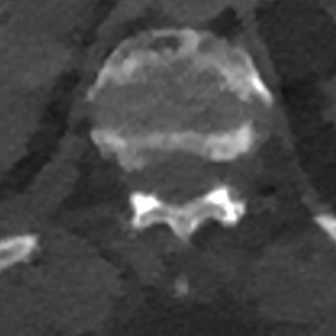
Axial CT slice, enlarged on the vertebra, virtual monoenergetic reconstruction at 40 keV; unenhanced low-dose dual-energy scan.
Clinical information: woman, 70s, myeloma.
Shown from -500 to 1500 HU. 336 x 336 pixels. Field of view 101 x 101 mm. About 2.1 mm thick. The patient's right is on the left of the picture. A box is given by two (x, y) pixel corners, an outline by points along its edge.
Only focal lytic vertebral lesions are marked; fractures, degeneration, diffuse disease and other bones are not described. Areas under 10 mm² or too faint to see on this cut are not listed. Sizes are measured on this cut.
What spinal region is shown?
Region: thoracic spine.
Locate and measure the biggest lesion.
- Lytic lesion, 0.8 x 0.3 cm, at (150, 37)-(177, 48).